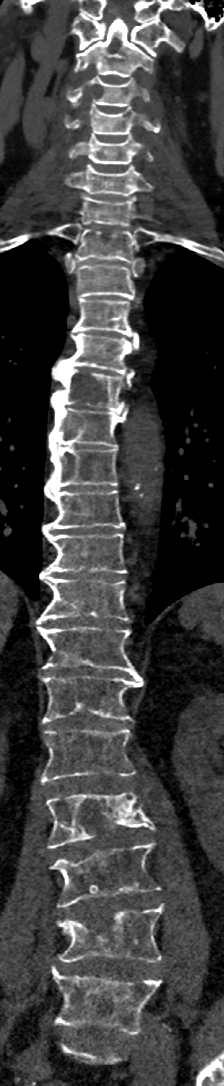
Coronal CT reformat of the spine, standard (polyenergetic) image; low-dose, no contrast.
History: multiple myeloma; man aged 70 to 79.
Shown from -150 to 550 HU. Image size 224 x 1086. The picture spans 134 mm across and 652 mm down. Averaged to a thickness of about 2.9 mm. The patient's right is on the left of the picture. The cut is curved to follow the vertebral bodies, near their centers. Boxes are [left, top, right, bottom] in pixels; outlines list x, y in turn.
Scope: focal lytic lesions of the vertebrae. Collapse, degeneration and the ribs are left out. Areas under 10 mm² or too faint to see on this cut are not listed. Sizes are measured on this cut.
Levels shown: C1 to L5.
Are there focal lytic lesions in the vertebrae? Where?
Osteolytic lesion, 13 mm, at [108, 37, 124, 56]. Osteolytic lesion, 10 mm, at [89, 84, 103, 98]. 5 mm osteolytic lesion, at [123, 112, 130, 117]. 6 mm osteolytic lesion, at [96, 152, 104, 157]. 6 mm osteolytic lesion, at [88, 203, 98, 207]. 6 mm osteolytic lesion, at [100, 232, 109, 241]. Osteolytic lesion, 4 mm, at [117, 283, 122, 289]. Osteolytic lesion, 6 mm, at [107, 345, 115, 351]. 25 mm osteolytic lesion, outline [76, 373, 87, 373, 99, 381, 106, 390, 106, 401, 98, 401, 96, 403, 87, 401, 84, 404, 75, 404, 75, 401, 70, 399, 70, 393, 72, 391, 72, 377]. 16 mm osteolytic lesion, at [63, 453, 74, 479]. Osteolytic lesion, 14 mm, at [79, 458, 92, 479]. Osteolytic lesion, 11 mm, at [103, 506, 117, 522]. Osteolytic lesion, 17 mm, at [106, 587, 118, 613]. 6 mm osteolytic lesion, at [53, 654, 58, 662]. 12 mm osteolytic lesion, at [80, 693, 100, 707]. 14 mm osteolytic lesion, at [55, 799, 71, 820]. 21 mm osteolytic lesion, at [78, 799, 108, 831]. Osteolytic lesion, 24 mm, at [109, 850, 143, 873]. 12 mm osteolytic lesion, at [137, 876, 155, 888]. 19 mm osteolytic lesion, at [87, 925, 110, 950]. 8 mm osteolytic lesion, in 2 parts (size of the first), [140, 924, 148, 936] and [124, 938, 131, 946]. 11 mm osteolytic lesion, at [98, 999, 113, 1015]. 11 mm osteolytic lesion, at [133, 983, 149, 999].
Total: 23 osteolytic lesions.